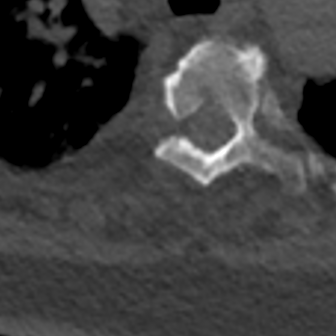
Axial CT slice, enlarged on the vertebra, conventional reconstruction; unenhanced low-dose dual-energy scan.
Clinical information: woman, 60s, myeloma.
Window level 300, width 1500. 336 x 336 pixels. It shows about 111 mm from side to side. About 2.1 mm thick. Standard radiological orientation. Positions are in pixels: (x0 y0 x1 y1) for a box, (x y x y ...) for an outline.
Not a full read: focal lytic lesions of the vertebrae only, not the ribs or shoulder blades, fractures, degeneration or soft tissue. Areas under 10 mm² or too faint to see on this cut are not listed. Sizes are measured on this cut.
Region: thoracic spine.
The vertebra's cross-section is at (156 39 305 191).
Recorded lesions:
| Finding | Size | Location |
|---|---|---|
| focal osteolytic lesion | 8 x 4 mm | (197 86 214 106) |